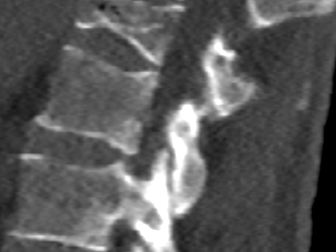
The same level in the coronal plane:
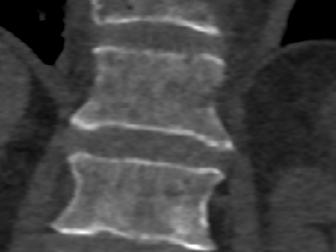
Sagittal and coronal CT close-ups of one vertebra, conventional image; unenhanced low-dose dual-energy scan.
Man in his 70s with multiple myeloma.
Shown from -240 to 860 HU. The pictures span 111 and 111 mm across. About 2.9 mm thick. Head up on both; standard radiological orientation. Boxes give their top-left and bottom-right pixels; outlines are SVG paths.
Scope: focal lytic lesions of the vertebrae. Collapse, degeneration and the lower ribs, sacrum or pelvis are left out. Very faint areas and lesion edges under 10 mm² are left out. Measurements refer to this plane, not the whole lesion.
Thoracic and lumbar spine.
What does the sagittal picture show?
- Osteolytic lesion, 13 x 7 mm, at x1=84 y1=92 x2=118 y2=114.
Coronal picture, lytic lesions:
Osteolytic lesion, 6 x 4 mm, at x1=137 y1=81 x2=151 y2=96.
Osteolytic lesion, 16 x 8 mm, outline M168 81L190 92H209L210 104L207 107L182 109V104L174 100L171 95L165 97L162 94Z.
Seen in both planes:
The lesion at x1=84 y1=92 x2=118 y2=114 (sagittal) is the one at x1=162 y1=81 x2=210 y2=109 (coronal): 11 mm front to back, 16 mm side to side, 9 mm tall.